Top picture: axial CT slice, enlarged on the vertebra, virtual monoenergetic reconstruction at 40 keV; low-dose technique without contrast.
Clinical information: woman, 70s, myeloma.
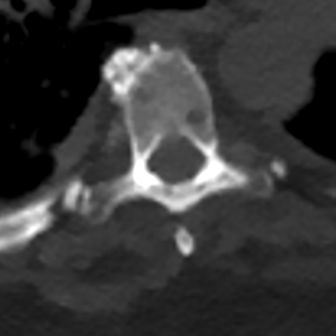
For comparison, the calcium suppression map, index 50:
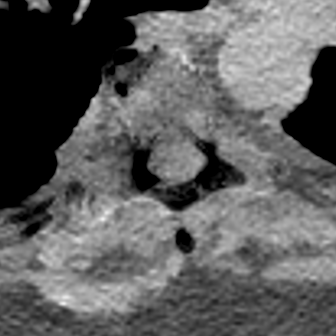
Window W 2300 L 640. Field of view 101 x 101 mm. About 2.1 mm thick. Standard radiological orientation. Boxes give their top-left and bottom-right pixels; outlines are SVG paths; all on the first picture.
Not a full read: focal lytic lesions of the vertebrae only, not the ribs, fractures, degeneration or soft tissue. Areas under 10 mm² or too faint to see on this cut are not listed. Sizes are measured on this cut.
Region: thoracic spine.
The slice passes through T5.
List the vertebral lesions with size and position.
5 mm lytic lesion, at x1=135 y1=88 x2=149 y2=101. Lytic lesion, 6 mm, at x1=186 y1=110 x2=205 y2=122.
Summary: two lytic lesions.